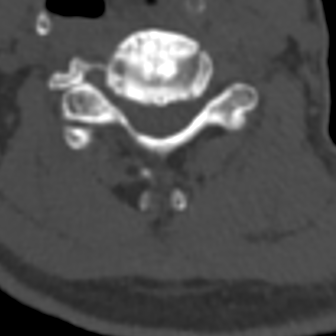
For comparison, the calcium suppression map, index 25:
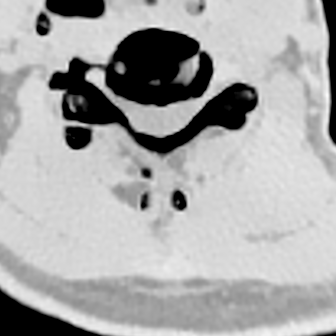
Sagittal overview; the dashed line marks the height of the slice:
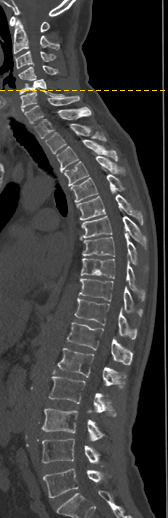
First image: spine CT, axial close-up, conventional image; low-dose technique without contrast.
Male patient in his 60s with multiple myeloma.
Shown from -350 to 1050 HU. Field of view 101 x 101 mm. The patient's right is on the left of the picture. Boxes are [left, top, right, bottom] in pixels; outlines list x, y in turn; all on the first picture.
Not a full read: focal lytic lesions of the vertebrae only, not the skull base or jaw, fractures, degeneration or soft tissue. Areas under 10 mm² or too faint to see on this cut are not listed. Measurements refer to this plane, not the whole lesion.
Levels in the slice: C5 and C6.
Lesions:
No focal lytic lesion is marked on this image.